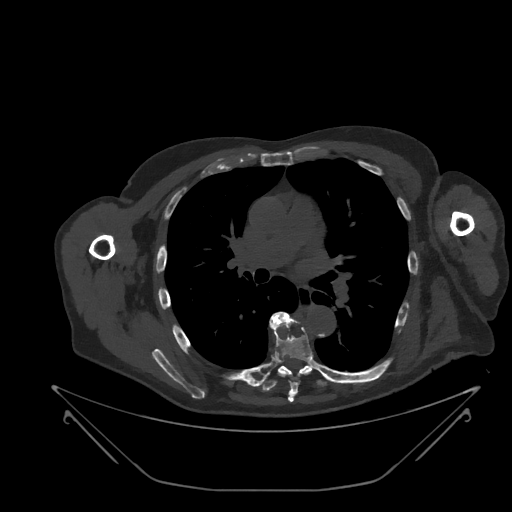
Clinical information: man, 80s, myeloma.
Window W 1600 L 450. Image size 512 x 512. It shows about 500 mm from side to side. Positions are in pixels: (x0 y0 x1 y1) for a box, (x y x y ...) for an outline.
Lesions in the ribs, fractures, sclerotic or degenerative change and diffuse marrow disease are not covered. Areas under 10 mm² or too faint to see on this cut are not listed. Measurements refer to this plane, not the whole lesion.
Axial CT slice of the trunk, virtual monoenergetic reconstruction at 40 keV; low-dose technique without contrast.
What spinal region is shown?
Thoracic spine.
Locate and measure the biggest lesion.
Lytic lesion, 28 mm, at (276 324 304 339).
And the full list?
Lytic lesion, 28 mm, at (276 324 304 339).
Lytic lesion, 7 mm, at (276 347 281 353).
Lytic lesion, 11 mm, at (279 354 289 359).
Lytic lesion, 12 mm, at (302 340 307 351).